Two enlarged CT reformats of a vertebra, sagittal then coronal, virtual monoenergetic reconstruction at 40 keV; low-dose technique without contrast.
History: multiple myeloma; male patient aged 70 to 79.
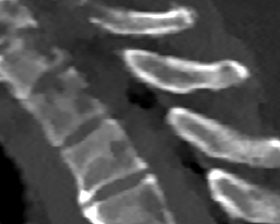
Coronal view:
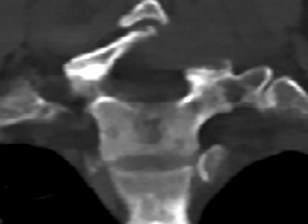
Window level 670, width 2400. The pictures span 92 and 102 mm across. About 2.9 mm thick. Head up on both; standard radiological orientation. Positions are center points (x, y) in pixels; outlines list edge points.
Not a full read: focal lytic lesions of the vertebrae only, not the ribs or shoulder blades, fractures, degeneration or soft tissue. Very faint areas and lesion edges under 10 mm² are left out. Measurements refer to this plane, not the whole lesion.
Region: cervical and thoracic spine.
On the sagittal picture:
- Partly shown lytic lesion, at center (13, 8).
- 1.4 x 0.8 cm lytic lesion, outline (24, 28) (47, 29) (45, 37) (52, 42) (50, 51) (53, 59) (50, 60) (44, 55) (37, 54) (31, 48) (31, 40) (39, 37) (20, 34).
- 0.8 x 0.6 cm lytic lesion, at center (83, 101).
- 0.6 x 0.5 cm lytic lesion, at center (117, 148).
- 1.2 x 0.6 cm lytic lesion, at center (151, 205).
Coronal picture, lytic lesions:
- 0.8 x 0.5 cm lytic lesion, at center (152, 132).
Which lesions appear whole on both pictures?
Sagittal center (83, 101) matches coronal center (152, 132).